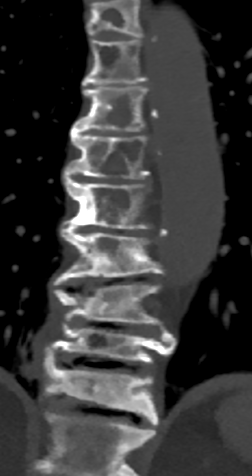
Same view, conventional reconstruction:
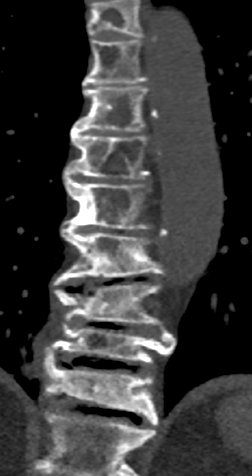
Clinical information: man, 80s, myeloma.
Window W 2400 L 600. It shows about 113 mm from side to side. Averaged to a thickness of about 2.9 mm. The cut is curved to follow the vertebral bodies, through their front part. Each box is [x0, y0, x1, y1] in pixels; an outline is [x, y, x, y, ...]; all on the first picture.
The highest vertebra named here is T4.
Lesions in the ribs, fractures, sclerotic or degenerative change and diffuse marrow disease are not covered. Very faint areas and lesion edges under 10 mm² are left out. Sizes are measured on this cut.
Top picture: coronal reconstruction of a spine CT, monoenergetic 40 keV image; non-contrast, dual-layer spectral CT.
The image shows T4 to L1.
Spine lesions on this image:
[{"label": "osteolytic lesion", "size": "11 by 7 mm", "location": "[101, 8, 124, 27]"},
{"label": "osteolytic lesion", "size": "12 by 10 mm", "location": "[97, 46, 120, 68]"},
{"label": "osteolytic lesion", "size": "15 by 12 mm", "location": "[106, 95, 133, 127]"},
{"label": "osteolytic lesion", "size": "24 by 14 mm", "location": "seen as 2 separate areas, of which the first was measured, outline [130, 141, 137, 141, 139, 142, 139, 145, 135, 154, 135, 160, 130, 161, 127, 166, 128, 173, 106, 174, 100, 171, 100, 164, 92, 164, 104, 162, 106, 157, 117, 148, 119, 143] and [90, 143, 105, 154]"},
{"label": "osteolytic lesion", "size": "18 by 16 mm", "location": "[95, 189, 129, 224]"},
{"label": "osteolytic lesion", "size": "10 by 7 mm", "location": "[97, 238, 118, 254]"},
{"label": "osteolytic lesion", "size": "9 by 6 mm", "location": "[88, 334, 107, 347]"}]